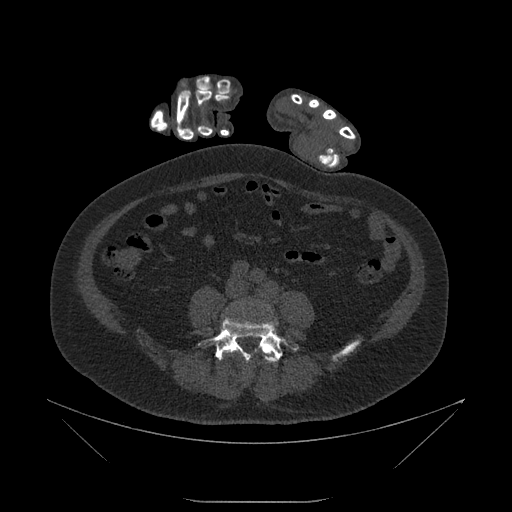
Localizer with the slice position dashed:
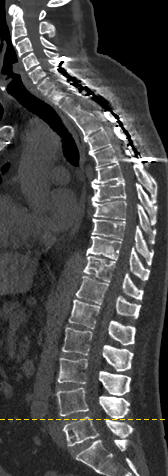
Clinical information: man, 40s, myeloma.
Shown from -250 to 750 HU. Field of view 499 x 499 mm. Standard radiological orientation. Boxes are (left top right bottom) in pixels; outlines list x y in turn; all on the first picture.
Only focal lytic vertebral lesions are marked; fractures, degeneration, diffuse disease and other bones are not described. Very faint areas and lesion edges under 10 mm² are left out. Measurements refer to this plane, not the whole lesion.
First image: transverse CT image of the body, standard (polyenergetic) image; low-dose technique without contrast.
The slice cuts parts of L4 and L5.
The vertebra's cross-section is at (198 320 298 360).
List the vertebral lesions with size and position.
No lytic lesion is recorded on this cut.